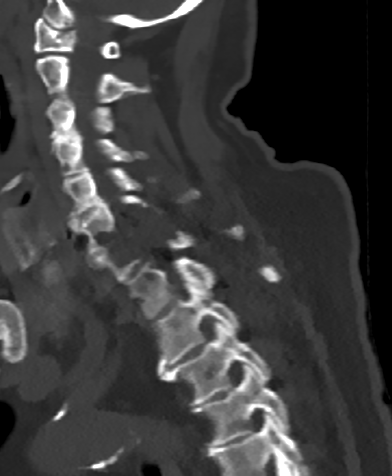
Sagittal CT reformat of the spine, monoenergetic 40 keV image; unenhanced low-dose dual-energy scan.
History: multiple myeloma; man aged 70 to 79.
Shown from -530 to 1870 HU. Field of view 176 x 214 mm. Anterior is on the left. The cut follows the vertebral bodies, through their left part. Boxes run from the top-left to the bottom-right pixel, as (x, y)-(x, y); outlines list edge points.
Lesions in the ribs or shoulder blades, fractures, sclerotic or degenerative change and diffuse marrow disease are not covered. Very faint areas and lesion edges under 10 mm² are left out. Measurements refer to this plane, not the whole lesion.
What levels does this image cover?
The image shows C1 to T5.
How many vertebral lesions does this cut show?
Three lytic lesions.
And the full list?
Lytic lesion, 24 by 14 mm, outline (116, 227) (122, 227) (124, 229) (125, 235) (131, 240) (132, 250) (143, 256) (132, 259) (122, 267) (118, 267) (115, 264) (110, 257) (109, 250) (100, 245) (95, 237) (100, 231) (108, 233) (115, 232).
Lytic lesion, 4 by 2 mm, at (144, 274)-(153, 279).
Lytic lesion, 8 by 4 mm, at (204, 364)-(215, 378).